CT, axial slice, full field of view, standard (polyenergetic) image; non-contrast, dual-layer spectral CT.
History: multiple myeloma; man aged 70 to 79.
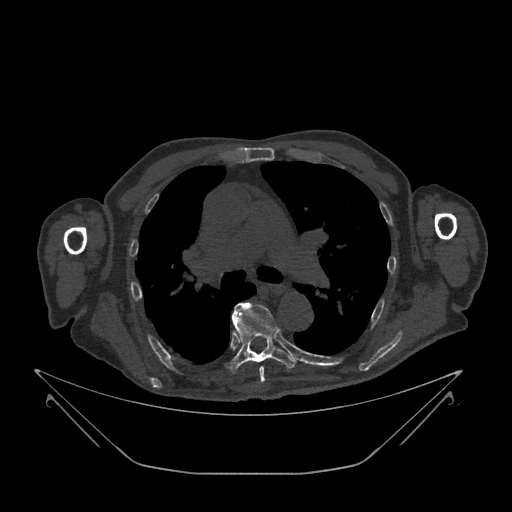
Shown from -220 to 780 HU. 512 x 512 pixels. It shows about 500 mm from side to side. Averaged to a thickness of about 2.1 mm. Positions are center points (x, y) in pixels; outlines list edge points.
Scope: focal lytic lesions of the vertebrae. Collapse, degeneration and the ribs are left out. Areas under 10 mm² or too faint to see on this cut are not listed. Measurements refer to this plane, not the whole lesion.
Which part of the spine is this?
The slice lies in the thoracic spine.
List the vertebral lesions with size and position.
No focal lytic lesion is marked on this image.